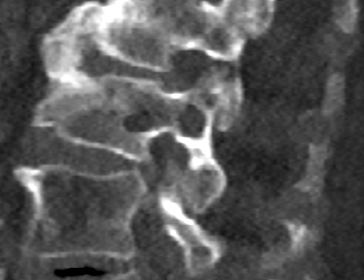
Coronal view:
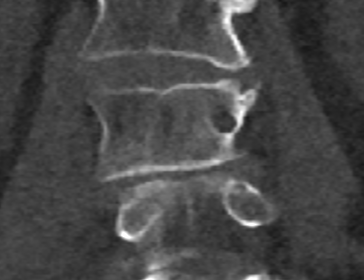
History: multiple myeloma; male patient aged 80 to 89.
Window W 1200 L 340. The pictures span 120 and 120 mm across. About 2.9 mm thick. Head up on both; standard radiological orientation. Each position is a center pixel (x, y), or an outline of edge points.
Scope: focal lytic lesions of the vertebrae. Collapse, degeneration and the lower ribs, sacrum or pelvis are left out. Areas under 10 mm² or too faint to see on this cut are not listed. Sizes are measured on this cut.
Two enlarged CT reformats of a vertebra, sagittal then coronal, conventional image; low-dose, no contrast.
Lumbar spine.
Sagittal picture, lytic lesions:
1.2 x 0.8 cm osteolytic lesion, at center (140, 117); mean about 0 HU. 0.8 x 0.7 cm osteolytic lesion, at center (192, 122); mean about 40 HU. 1.8 x 0.9 cm osteolytic lesion, at center (72, 204); mean about -20 HU.
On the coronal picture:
Osteolytic lesion, partly shown, at center (192, 16); mean about 0 HU. Osteolytic lesion, 1.0 x 0.6 cm, at center (115, 120). 1.0 x 0.7 cm osteolytic lesion, at center (221, 118); mean about 20 HU.
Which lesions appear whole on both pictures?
Sagittal center (140, 117) matches coronal center (221, 118); AP 11 mm, transverse 8 mm, craniocaudal 9 mm.